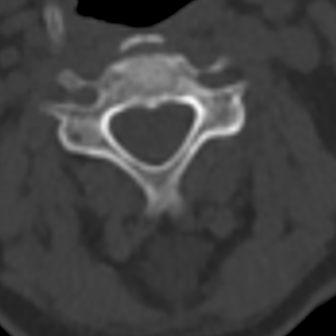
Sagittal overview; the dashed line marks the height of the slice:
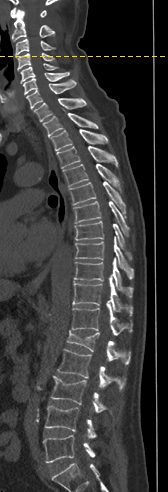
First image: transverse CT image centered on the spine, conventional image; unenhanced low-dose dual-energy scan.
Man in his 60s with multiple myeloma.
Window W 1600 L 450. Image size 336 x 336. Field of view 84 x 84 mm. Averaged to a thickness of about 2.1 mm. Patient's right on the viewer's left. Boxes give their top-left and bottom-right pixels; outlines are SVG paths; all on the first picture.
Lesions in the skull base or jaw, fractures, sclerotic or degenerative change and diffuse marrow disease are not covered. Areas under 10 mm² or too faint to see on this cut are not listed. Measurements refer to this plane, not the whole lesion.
Level: C4.
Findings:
No lytic lesion is recorded on this cut.